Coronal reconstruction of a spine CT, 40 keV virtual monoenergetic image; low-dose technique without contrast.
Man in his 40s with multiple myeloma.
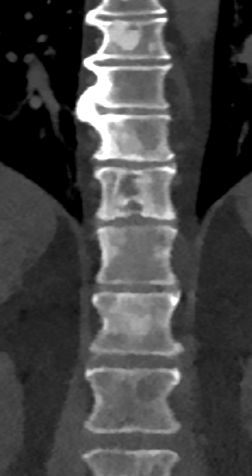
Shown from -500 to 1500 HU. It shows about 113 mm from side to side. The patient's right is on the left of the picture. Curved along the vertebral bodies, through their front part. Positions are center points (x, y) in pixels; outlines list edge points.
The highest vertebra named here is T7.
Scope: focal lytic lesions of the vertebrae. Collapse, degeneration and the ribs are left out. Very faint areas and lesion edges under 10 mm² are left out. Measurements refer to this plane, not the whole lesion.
Levels shown: T7 to L3.
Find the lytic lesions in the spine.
| Label | Size on this cut | Position |
|---|---|---|
| osteolytic lesion | 10 x 8 mm | center (128, 185) |
| osteolytic lesion | 8 x 4 mm | center (133, 205) |